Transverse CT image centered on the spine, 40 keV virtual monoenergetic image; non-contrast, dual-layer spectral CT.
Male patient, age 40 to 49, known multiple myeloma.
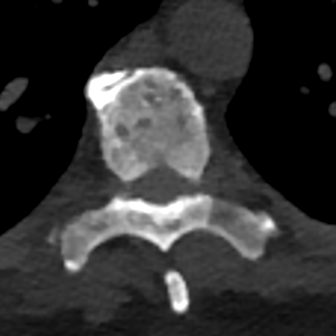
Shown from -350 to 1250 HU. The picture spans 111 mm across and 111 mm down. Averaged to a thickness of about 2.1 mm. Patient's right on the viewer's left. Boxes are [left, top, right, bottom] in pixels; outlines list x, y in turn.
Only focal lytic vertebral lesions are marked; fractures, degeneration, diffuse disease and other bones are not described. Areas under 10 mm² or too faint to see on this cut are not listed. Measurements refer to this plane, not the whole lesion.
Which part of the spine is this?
Region: thoracic spine.
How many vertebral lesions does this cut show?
One focal osteolytic lesion.
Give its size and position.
5 x 3 mm focal osteolytic lesion, at [115, 124, 128, 135].